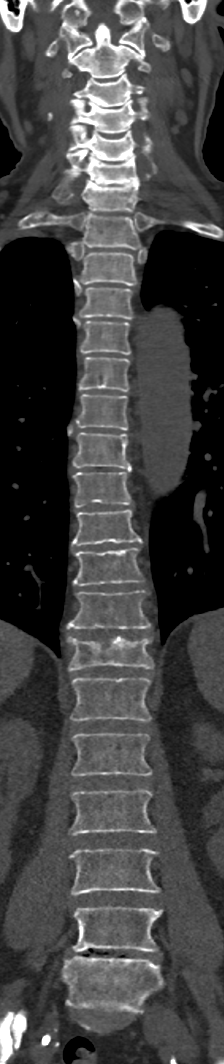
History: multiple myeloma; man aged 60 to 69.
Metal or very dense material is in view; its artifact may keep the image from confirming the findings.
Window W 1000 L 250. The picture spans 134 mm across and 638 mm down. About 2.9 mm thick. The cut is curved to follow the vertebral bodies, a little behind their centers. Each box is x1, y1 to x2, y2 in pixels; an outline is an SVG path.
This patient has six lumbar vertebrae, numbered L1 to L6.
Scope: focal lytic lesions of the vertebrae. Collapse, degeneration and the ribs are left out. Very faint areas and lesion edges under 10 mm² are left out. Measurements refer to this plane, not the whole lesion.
Coronal reconstruction of a spine CT, conventional image; low-dose, no contrast.
Levels shown: C1 to L6.
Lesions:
- Lytic lesion, 7 mm, seen as 2 separate areas, of which the first was measured, x1=114 y1=406 x2=121 y2=417 and x1=116 y1=400 x2=123 y2=403.
- Lytic lesion, 7 mm, at x1=82 y1=452 x2=90 y2=461.
- Lytic lesion, 8 mm, at x1=114 y1=442 x2=121 y2=453.
- Lytic lesion, 6 mm, at x1=100 y1=617 x2=106 y2=624.
- Lytic lesion, 8 mm, seen as 2 separate areas, of which the first was measured, x1=79 y1=645 x2=90 y2=653 and x1=79 y1=657 x2=89 y2=663.
- Lytic lesion, 6 mm, at x1=133 y1=738 x2=140 y2=746.
- Lytic lesion, 9 mm, at x1=86 y1=914 x2=94 y2=928.